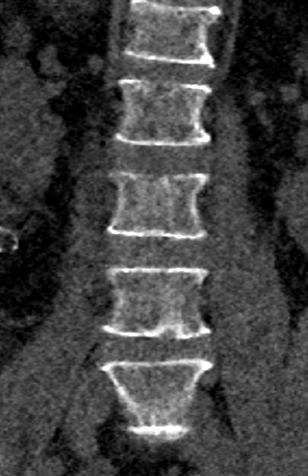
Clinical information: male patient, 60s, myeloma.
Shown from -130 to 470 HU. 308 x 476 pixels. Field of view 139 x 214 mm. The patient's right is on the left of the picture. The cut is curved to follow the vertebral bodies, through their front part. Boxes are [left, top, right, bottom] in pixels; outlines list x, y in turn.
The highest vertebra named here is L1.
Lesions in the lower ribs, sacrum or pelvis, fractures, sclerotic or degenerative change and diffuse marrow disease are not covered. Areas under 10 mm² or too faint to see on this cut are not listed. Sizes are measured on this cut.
Coronal CT reformat of the spine, standard (polyenergetic) image; unenhanced low-dose dual-energy scan.
Levels shown: L1 to L5.
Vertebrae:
L1: [125, 0, 220, 67]
L2: [116, 79, 211, 145]
L3: [108, 171, 207, 238]
L4: [102, 267, 208, 337]
L5: [102, 359, 211, 432]
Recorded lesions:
8 x 6 mm focal osteolytic lesion, at [181, 22, 195, 37]. 7 x 5 mm focal osteolytic lesion, at [141, 125, 156, 136]. Focal osteolytic lesion, 10 x 6 mm, at [169, 128, 190, 141]. Focal osteolytic lesion, 10 x 5 mm, at [177, 187, 191, 207]. 14 x 9 mm focal osteolytic lesion, outline [187, 277, 193, 277, 193, 281, 184, 286, 194, 292, 190, 301, 191, 307, 184, 306, 185, 296, 182, 292, 175, 291, 175, 288, 180, 286, 181, 280].
Total: five focal osteolytic lesions. The largest measures 14 x 9 mm.